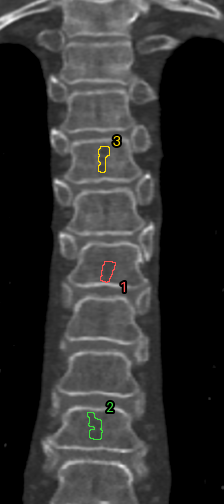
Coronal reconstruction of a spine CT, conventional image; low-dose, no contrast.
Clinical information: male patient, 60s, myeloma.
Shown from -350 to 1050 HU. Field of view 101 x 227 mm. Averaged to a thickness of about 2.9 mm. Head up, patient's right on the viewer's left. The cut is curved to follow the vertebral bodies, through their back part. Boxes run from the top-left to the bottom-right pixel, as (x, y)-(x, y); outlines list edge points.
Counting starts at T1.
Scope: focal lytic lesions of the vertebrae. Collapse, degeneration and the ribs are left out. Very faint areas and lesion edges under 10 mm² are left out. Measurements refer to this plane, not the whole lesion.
The image shows T1 to T10.
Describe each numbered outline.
1. 10 mm lytic lesion, at (101, 262)-(114, 281).
2. 12 mm lytic lesion, at (88, 413)-(101, 438); attenuation near 30 HU.
3. 11 mm lytic lesion, at (99, 147)-(108, 171).